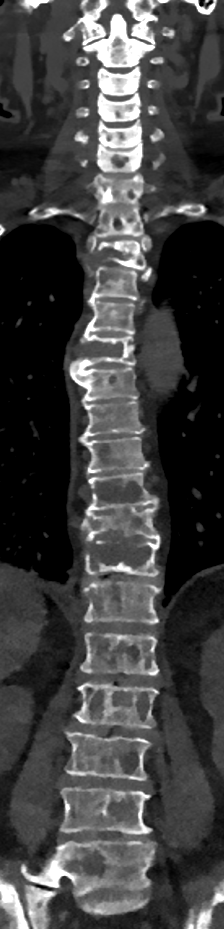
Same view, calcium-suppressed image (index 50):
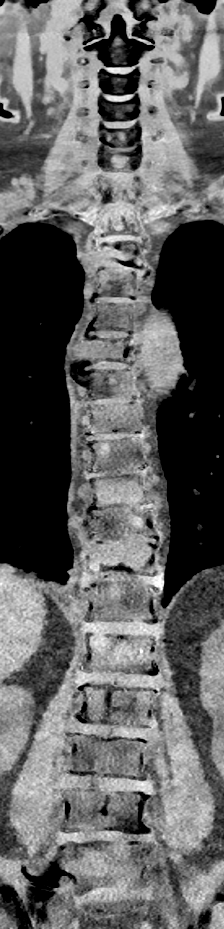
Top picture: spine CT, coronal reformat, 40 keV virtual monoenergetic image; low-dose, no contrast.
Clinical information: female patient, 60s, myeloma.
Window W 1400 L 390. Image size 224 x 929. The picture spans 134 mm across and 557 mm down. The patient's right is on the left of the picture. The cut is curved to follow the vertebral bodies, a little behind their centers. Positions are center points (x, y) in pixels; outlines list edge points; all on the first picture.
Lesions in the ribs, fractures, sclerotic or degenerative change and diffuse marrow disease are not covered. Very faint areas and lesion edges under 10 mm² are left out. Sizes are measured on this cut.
The image shows C1 to L5.
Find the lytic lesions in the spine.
| Label | Size on this cut | Position |
|---|---|---|
| osteolytic lesion | 10 mm | center (120, 162) |
| osteolytic lesion | 5 mm | center (131, 194) |
| osteolytic lesion | 7 mm | in 2 parts (size of the first), center (117, 222) and center (104, 217) |
| osteolytic lesion | 19 mm | center (114, 253) |
| osteolytic lesion | 11 mm | in 2 parts (size of the first), center (105, 279) and center (130, 290) |
| osteolytic lesion | 5 mm | in 2 parts (size of the first), center (124, 322) and center (126, 311) |
| osteolytic lesion | 24 mm | center (103, 349) |
| osteolytic lesion | 6 mm | center (112, 379) |
| osteolytic lesion | 14 mm | center (103, 453) |
| osteolytic lesion | 29 mm | outline (113, 479) (118, 479) (117, 484) (121, 487) (124, 487) (129, 481) (135, 481) (142, 491) (139, 497) (140, 499) (135, 502) (107, 502) (99, 500) (95, 491) (96, 482) (106, 482) |
| osteolytic lesion | 7 mm | center (137, 522) |
| osteolytic lesion | 38 mm | outline (113, 542) (117, 544) (125, 542) (137, 547) (148, 546) (150, 548) (149, 558) (136, 568) (121, 560) (116, 565) (106, 565) (98, 561) (98, 569) (92, 569) (90, 567) (90, 544) (111, 544) |
| osteolytic lesion | 13 mm | in 2 parts (size of the first), center (111, 592) and center (95, 600) |
| osteolytic lesion | 32 mm | in 3 parts (size of the first), outline (96, 636) (108, 642) (107, 650) (102, 654) (105, 658) (109, 659) (112, 655) (112, 650) (120, 642) (123, 642) (126, 646) (131, 646) (134, 644) (139, 650) (137, 662) (132, 661) (132, 658) (123, 652) (116, 654) (114, 664) (115, 666) (110, 666) (96, 655) (98, 647) (91, 643) (91, 638), center (147, 661) and center (146, 646) |
| osteolytic lesion | 19 mm | in 4 parts (size of the first), center (95, 704), center (142, 706), center (121, 698) and center (89, 691) |
| osteolytic lesion | 9 mm | center (80, 762) |
| osteolytic lesion | 16 mm | in 2 parts (size of the first), center (129, 760) and center (107, 760) |
| osteolytic lesion | 7 mm | center (73, 812) |
| osteolytic lesion | 21 mm | center (122, 810) |
| osteolytic lesion | 24 mm | outline (84, 848) (86, 848) (90, 853) (96, 850) (104, 857) (103, 862) (105, 866) (101, 877) (96, 875) (85, 876) (82, 873) (79, 875) (74, 871) (68, 871) (67, 865) (71, 861) (83, 858) (85, 855) (83, 851) |
| osteolytic lesion | 7 mm | center (129, 870) |